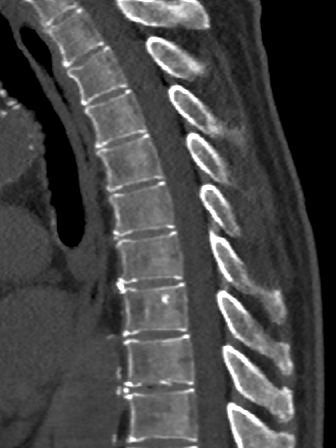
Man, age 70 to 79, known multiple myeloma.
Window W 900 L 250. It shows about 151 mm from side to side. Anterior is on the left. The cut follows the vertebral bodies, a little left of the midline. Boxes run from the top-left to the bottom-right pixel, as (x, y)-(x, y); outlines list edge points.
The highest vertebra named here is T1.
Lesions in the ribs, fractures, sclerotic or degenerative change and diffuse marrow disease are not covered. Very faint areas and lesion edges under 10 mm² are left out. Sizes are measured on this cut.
Sagittal CT reformat of the spine, conventional reconstruction; low-dose, no contrast.
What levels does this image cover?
Vertebrae in view: T1 to T10.
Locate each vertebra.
T1: (26, 0)-(76, 24); T2: (48, 0)-(209, 66); T3: (67, 37)-(201, 104); T4: (86, 86)-(241, 146); T5: (98, 133)-(228, 191); T6: (110, 181)-(239, 236); T7: (116, 231)-(285, 320); T8: (120, 283)-(291, 373); T9: (124, 334)-(293, 421); T10: (126, 388)-(293, 447)
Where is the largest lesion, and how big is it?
- Osteolytic lesion, 0.8 x 0.6 cm, at (132, 300)-(144, 314).